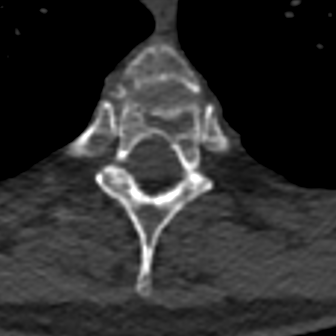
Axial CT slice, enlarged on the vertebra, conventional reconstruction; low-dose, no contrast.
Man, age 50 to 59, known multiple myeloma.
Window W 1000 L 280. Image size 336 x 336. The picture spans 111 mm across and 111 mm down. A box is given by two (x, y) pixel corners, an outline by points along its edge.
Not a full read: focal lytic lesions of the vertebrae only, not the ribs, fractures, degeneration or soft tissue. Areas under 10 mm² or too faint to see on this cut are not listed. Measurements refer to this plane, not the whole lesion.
Thoracic spine.
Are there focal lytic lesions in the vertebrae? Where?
6 by 3 mm focal lytic lesion, at (167, 56)-(181, 70). 17 by 6 mm focal lytic lesion, at (143, 113)-(193, 132).
In all, two focal lytic lesions on this image. The largest measures 17 by 6 mm.